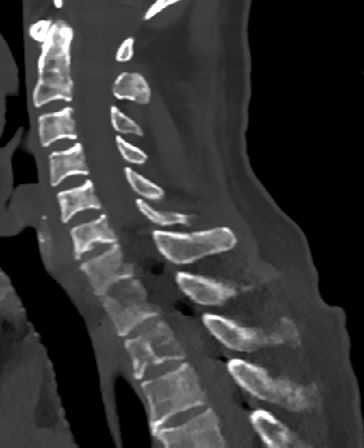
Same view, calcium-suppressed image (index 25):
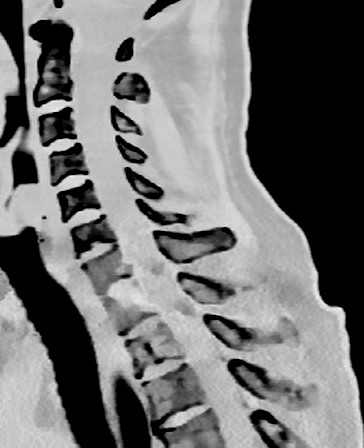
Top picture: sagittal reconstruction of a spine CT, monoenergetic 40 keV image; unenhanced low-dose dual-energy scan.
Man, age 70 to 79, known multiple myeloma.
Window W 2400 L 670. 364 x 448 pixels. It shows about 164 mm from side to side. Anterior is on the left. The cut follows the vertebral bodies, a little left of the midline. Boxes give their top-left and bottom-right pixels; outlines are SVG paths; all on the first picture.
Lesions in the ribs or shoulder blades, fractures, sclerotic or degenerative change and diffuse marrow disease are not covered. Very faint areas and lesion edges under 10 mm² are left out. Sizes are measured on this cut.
Levels shown: C1 to T4.
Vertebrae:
C1: x1=31 y1=19 x2=132 y2=60; C2: x1=33 y1=20 x2=149 y2=106; C3: x1=40 y1=106 x2=142 y2=145; C4: x1=48 y1=135 x2=146 y2=185; C5: x1=57 y1=167 x2=162 y2=222; C6: x1=70 y1=199 x2=194 y2=258; C7: x1=81 y1=226 x2=234 y2=294; T1: x1=104 y1=272 x2=230 y2=334; T2: x1=125 y1=313 x2=258 y2=378; T3: x1=141 y1=360 x2=295 y2=432; T4: x1=155 y1=409 x2=293 y2=447
Lesions:
| Label | Size on this cut | Position |
|---|---|---|
| lytic lesion | 9 x 5 mm | x1=114 y1=294 x2=132 y2=305 |
| lytic lesion | 10 x 6 mm | x1=153 y1=340 x2=170 y2=356 |